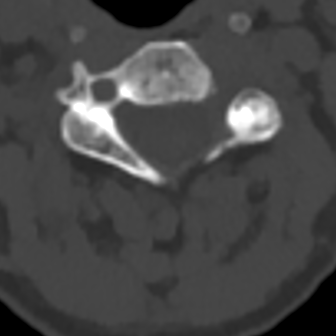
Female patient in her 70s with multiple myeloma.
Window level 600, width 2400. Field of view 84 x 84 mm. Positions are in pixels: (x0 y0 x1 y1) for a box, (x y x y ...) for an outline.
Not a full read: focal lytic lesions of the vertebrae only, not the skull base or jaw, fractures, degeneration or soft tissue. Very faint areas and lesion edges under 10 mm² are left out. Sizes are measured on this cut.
Axial CT of the spine, zoomed in, 40 keV virtual monoenergetic image; unenhanced low-dose dual-energy scan.
The slice lies in the cervical spine.
The vertebra's cross-section is at (57 42 276 183).
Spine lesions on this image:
No focal lytic lesion is marked on this image.